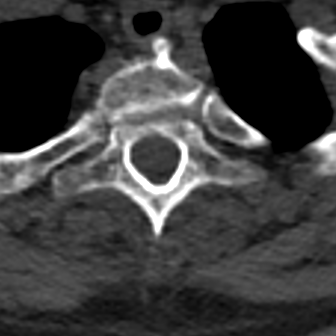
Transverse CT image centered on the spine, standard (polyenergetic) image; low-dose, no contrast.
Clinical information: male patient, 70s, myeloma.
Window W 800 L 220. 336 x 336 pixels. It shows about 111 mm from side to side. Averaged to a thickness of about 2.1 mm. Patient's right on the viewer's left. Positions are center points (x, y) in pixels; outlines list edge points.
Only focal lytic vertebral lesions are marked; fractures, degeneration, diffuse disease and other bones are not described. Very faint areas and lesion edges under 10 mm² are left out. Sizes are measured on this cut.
Region: thoracic spine.
Lesions:
5 x 4 mm focal osteolytic lesion, at center (171, 82).
5 x 4 mm focal osteolytic lesion, at center (100, 169).